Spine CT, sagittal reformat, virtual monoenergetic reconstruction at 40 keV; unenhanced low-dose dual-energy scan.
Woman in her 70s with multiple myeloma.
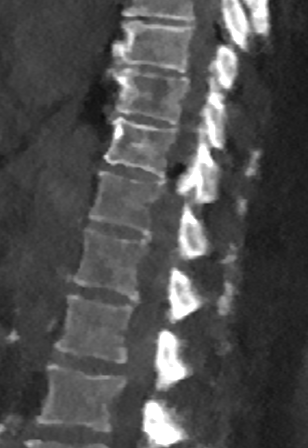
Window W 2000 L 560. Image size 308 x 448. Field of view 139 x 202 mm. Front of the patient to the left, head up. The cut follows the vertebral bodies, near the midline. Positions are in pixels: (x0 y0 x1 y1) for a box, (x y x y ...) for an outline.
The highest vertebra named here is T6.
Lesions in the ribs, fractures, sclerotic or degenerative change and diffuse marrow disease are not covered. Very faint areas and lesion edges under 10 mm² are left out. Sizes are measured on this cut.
Vertebrae in view: T6 to L3.
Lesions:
15 by 9 mm focal osteolytic lesion, at (149 78 168 109). 10 by 5 mm focal osteolytic lesion, at (117 133 133 154). Focal osteolytic lesion, 6 by 3 mm, at (135 156 148 162).
In all, three focal osteolytic lesions on this image. Largest: 15 by 9 mm.